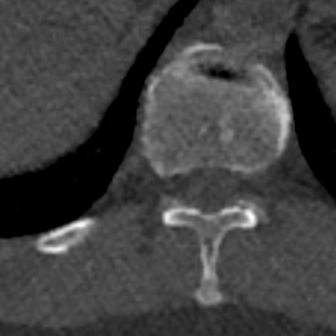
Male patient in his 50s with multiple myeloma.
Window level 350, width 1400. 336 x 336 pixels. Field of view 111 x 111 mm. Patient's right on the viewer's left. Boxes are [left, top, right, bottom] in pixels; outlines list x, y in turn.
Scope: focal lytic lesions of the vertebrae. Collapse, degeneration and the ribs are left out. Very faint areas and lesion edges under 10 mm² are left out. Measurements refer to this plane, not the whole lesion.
Transverse CT image centered on the spine, standard (polyenergetic) image; low-dose, no contrast.
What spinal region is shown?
Region: thoracic spine.
This is T11.
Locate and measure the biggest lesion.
No focal lytic lesion is marked on this image.